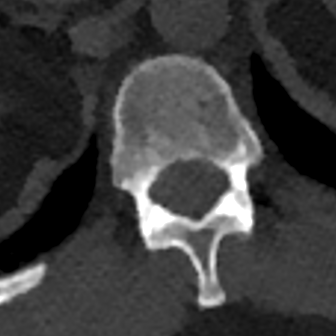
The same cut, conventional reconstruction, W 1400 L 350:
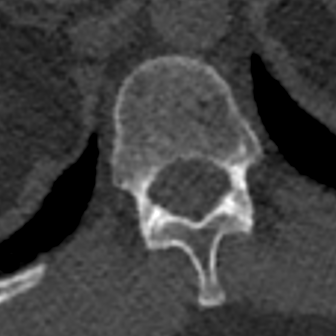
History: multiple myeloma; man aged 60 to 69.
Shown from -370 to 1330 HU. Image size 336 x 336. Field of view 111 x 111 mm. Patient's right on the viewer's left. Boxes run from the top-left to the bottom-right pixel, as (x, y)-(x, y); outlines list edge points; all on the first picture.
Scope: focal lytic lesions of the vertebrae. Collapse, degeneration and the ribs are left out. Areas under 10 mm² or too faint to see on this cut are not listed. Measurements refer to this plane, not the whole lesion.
First image: spine CT, axial close-up, monoenergetic 40 keV image; non-contrast, dual-layer spectral CT.
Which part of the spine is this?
The slice lies in the thoracic spine.
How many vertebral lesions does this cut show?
No lytic lesion was outlined on this cut.